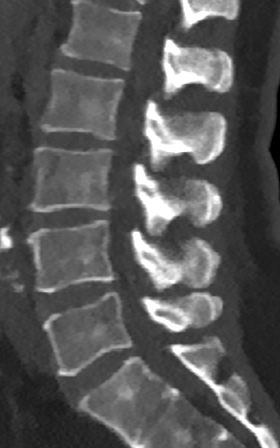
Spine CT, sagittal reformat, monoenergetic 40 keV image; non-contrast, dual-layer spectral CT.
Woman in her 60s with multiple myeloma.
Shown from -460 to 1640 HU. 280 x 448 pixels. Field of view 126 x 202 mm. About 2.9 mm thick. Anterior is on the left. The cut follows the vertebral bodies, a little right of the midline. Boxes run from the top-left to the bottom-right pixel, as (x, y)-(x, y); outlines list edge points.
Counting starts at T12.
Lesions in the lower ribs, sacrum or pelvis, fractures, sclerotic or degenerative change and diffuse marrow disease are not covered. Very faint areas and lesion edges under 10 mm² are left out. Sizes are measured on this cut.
The image shows T12 to L5.
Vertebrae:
T12: (134, 0)-(239, 30); L1: (62, 0)-(232, 97); L2: (42, 69)-(226, 168); L3: (31, 147)-(221, 231); L4: (27, 220)-(219, 291); L5: (43, 292)-(221, 375)
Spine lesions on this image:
No focal lytic lesion is marked on this image.